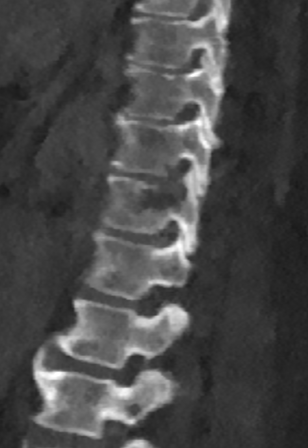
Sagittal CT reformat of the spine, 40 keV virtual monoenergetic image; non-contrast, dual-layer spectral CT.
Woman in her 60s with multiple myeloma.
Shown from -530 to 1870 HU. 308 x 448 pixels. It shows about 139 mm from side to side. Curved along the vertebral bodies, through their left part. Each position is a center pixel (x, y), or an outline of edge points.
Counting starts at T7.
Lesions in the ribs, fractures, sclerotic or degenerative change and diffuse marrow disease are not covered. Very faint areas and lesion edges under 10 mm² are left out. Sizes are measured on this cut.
The image shows T7 to L3.
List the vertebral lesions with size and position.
Lytic lesion, 13 by 6 mm, at center (161, 39). Lytic lesion, 12 by 9 mm, at center (151, 138). 22 by 14 mm lytic lesion, at center (163, 193). Lytic lesion, 9 by 7 mm, at center (91, 393).
Summary: four lytic lesions. The largest measures 22 by 14 mm.